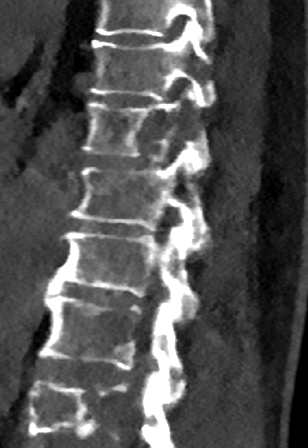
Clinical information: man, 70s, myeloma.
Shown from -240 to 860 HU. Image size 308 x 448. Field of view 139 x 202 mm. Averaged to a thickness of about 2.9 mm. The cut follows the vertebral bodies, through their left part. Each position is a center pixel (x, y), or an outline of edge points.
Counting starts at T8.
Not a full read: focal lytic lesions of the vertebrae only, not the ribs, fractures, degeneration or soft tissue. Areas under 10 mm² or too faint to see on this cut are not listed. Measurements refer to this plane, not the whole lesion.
Sagittal reconstruction of a spine CT, monoenergetic 40 keV image; non-contrast, dual-layer spectral CT.
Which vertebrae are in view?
Vertebrae in view: T8 to L2.
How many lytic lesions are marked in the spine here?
Five osteolytic lesions.
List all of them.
21 by 12 mm osteolytic lesion, outline (111, 5) (117, 8) (130, 8) (133, 11) (132, 17) (134, 19) (151, 20) (151, 23) (139, 24) (135, 21) (131, 21) (130, 24) (132, 27) (120, 27) (114, 30) (108, 30) (106, 23) (113, 11).
32 by 18 mm osteolytic lesion, in 2 parts (size of the first), outline (184, 101) (190, 103) (190, 128) (195, 137) (183, 138) (175, 132) (174, 127) (171, 127) (158, 141) (159, 154) (142, 155) (135, 132) (156, 111) (163, 110) (167, 114) (177, 113) and outline (104, 113) (118, 113) (120, 118) (128, 117) (131, 120) (136, 120) (134, 128) (121, 134) (121, 141) (116, 147) (113, 147) (109, 143) (113, 133) (105, 128) (106, 121) (103, 116).
9 by 6 mm osteolytic lesion, at center (179, 187).
16 by 12 mm osteolytic lesion, outline (108, 312) (125, 315) (130, 320) (130, 326) (125, 334) (125, 342) (119, 342) (114, 345) (107, 334) (105, 330) (105, 320) (101, 315).
22 by 19 mm osteolytic lesion, in 2 parts (size of the first), outline (90, 390) (96, 392) (100, 397) (111, 392) (120, 392) (127, 396) (119, 411) (119, 425) (116, 428) (107, 432) (100, 432) (94, 417) (85, 417) (90, 410) (81, 396) and outline (44, 388) (54, 393) (63, 393) (71, 398) (75, 402) (75, 412) (66, 415) (64, 419) (55, 421) (50, 425) (39, 424) (40, 417) (35, 412) (33, 401) (39, 397).